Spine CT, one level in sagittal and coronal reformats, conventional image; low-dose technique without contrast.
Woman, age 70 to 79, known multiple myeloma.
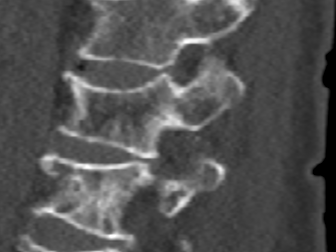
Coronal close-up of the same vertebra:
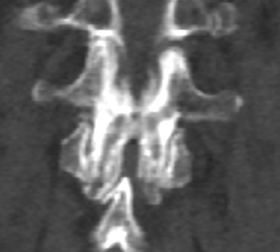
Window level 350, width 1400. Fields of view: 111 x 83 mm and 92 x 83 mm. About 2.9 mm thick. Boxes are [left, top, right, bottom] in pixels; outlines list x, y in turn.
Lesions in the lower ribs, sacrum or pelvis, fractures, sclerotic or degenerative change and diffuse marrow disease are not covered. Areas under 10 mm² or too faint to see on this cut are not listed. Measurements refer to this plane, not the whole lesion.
The pictures show the thoracic and lumbar spine.
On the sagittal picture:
2.6 x 1.2 cm focal lytic lesion, at [80, 95, 157, 133].
0.8 x 0.5 cm focal lytic lesion, at [198, 100, 215, 119].
0.4 x 0.3 cm focal lytic lesion, at [89, 173, 99, 184].
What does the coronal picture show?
- 0.9 x 0.5 cm focal lytic lesion, at [179, 94, 205, 111].
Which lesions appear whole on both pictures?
The lesion at [198, 100, 215, 119] (sagittal) is the one at [179, 94, 205, 111] (coronal).